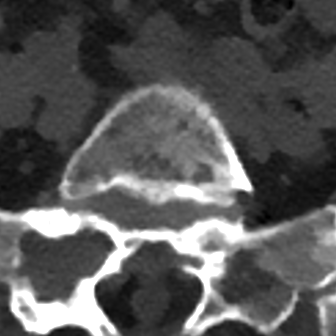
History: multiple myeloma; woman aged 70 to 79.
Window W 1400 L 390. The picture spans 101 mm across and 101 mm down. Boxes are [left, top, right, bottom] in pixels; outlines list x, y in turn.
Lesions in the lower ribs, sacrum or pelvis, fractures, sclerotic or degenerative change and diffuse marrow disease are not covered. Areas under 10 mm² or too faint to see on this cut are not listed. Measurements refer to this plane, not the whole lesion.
Spine CT, axial close-up, virtual monoenergetic reconstruction at 40 keV; low-dose, no contrast.
Region: lumbar spine.
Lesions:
6 mm osteolytic lesion, at [193, 164, 212, 182].
In all, one osteolytic lesion on this image.